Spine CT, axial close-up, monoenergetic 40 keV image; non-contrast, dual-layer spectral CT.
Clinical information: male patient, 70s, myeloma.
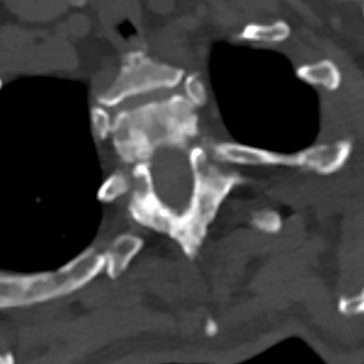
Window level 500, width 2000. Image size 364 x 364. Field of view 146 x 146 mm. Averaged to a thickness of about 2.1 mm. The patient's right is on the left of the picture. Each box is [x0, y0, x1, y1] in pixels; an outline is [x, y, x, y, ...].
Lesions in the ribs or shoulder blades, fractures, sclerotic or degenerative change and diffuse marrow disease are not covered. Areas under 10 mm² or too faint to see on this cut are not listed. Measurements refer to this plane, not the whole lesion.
Region: thoracic spine.
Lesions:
No lytic lesion was outlined on this cut.